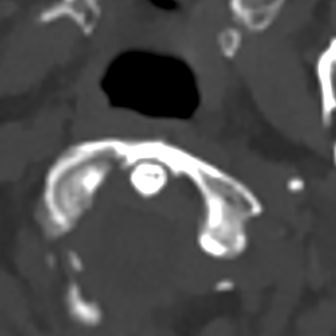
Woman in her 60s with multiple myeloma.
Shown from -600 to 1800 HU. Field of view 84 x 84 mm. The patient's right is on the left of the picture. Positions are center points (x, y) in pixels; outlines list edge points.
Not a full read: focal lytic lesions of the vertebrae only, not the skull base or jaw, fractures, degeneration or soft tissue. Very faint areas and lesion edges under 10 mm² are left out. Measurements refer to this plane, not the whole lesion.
Axial CT of the spine, zoomed in, 40 keV virtual monoenergetic image; low-dose, no contrast.
Levels in the slice: C1 and C2.
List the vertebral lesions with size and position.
No lytic lesion was outlined on this cut.